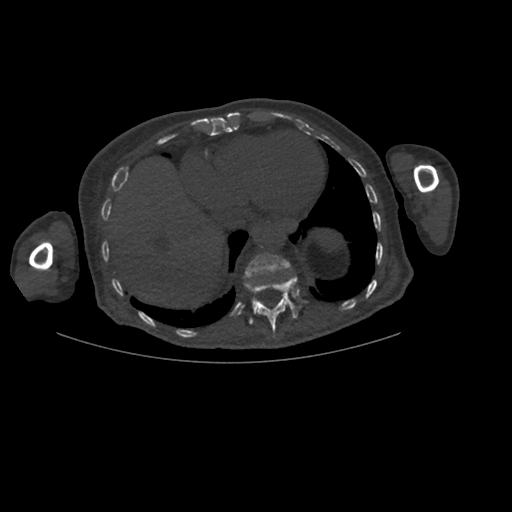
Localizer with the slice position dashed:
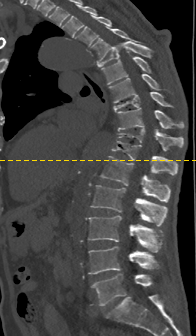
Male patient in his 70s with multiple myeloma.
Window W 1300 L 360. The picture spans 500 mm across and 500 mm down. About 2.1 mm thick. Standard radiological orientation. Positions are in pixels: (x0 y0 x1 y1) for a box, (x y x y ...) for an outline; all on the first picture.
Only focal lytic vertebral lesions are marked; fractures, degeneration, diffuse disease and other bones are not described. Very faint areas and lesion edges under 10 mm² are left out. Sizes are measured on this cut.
Top picture: axial CT slice of the trunk, conventional image; low-dose, no contrast.
The slice cuts parts of T12 and L1.
Lesions:
No lytic lesion was outlined on this cut.